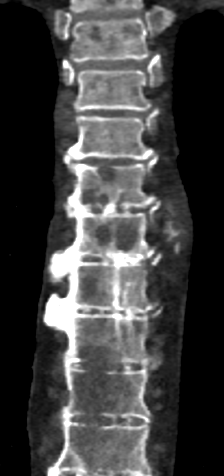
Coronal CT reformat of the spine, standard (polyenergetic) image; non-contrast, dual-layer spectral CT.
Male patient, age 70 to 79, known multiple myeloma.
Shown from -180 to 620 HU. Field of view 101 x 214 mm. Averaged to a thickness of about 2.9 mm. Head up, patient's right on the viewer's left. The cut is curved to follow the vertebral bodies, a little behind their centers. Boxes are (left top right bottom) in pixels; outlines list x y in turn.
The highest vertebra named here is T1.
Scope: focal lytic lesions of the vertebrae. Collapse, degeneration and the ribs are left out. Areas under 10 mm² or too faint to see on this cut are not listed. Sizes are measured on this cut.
The image shows T1 to T10.
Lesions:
Focal osteolytic lesion, 0.7 x 0.4 cm, at (91 26 99 40). 1.2 x 0.7 cm focal osteolytic lesion, in 2 parts (size of the first), (83 189 108 204) and (98 166 114 181). Focal osteolytic lesion, 1.3 x 1.0 cm, in 2 parts (size of the first), (115 222 138 250) and (96 225 110 244). 1.2 x 1.0 cm focal osteolytic lesion, at (80 276 103 299). Focal osteolytic lesion, 1.4 x 0.8 cm, at (78 345 108 362). Focal osteolytic lesion, 0.6 x 0.4 cm, at (133 321 141 333). Focal osteolytic lesion, 2.7 x 2.0 cm, outline (90 370 102 370 113 379 120 376 122 380 129 382 129 392 118 390 113 395 109 395 109 399 116 399 114 407 112 409 109 407 98 414 76 409 74 379 77 374). 1.5 x 1.2 cm focal osteolytic lesion, in 2 parts (size of the first), (73 427 106 453) and (83 456 98 466).
Total: eight focal osteolytic lesions. Largest: 2.7 x 2.0 cm.